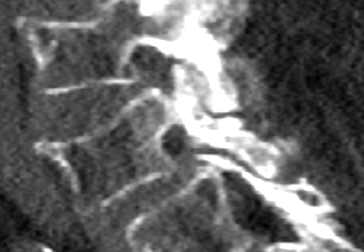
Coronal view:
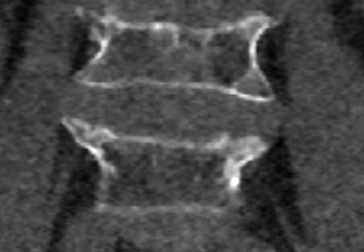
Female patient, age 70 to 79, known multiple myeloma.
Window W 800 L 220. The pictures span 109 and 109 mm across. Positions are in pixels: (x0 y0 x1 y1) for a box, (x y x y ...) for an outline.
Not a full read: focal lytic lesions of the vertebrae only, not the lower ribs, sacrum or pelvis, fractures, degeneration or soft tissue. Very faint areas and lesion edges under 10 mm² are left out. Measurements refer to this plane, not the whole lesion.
Spine CT, one level in sagittal and coronal reformats, conventional reconstruction; unenhanced low-dose dual-energy scan.
Region: lumbar spine.
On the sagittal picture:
- 1.4 x 0.7 cm osteolytic lesion, outline (72 145 85 150 92 157 91 161 96 168 87 175 92 183 86 189 81 188 78 173 68 160).
- 0.8 x 0.5 cm osteolytic lesion, at (104 127 131 145).
- Partly shown osteolytic lesion, outline (184 225 208 231 215 241 221 243 222 251 203 251 192 236 183 233 181 228).
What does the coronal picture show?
- 1.6 x 1.2 cm osteolytic lesion, at (211 33 249 83).